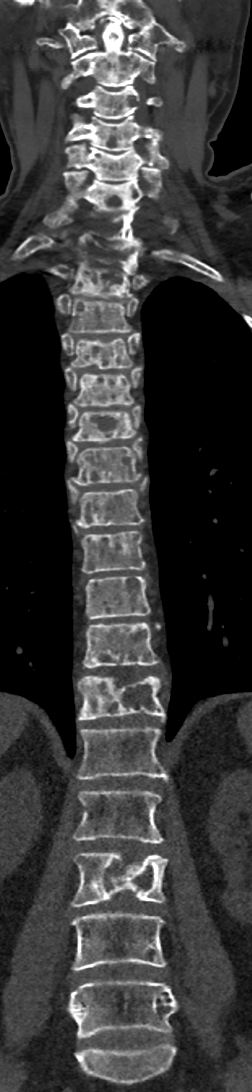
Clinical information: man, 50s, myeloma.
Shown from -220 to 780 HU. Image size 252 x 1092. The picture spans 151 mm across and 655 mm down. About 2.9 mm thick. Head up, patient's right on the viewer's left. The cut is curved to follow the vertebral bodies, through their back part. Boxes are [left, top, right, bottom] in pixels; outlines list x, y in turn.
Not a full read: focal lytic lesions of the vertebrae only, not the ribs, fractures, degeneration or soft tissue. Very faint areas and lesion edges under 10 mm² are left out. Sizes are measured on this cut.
Coronal reconstruction of a spine CT, standard (polyenergetic) image; unenhanced low-dose dual-energy scan.
The image shows C1 to L5.
Spine lesions on this image:
[{"label": "focal osteolytic lesion", "size": "5 x 4 mm", "location": "[79, 62, 86, 68]"},
{"label": "focal osteolytic lesion", "size": "6 x 5 mm", "location": "[121, 56, 129, 64]"},
{"label": "focal osteolytic lesion", "size": "8 x 6 mm", "location": "[128, 96, 138, 107]"},
{"label": "focal osteolytic lesion", "size": "7 x 6 mm", "location": "[107, 137, 116, 147]"},
{"label": "focal osteolytic lesion", "size": "15 x 13 mm", "location": "in 5 parts (size of the first), [99, 214, 121, 238], [101, 262, 122, 283], [65, 231, 82, 255], [107, 196, 121, 206] and [84, 242, 96, 253]"},
{"label": "focal osteolytic lesion", "size": "5 x 3 mm", "location": "[132, 190, 137, 197]"},
{"label": "focal osteolytic lesion", "size": "6 x 5 mm", "location": "[76, 303, 83, 311]"},
{"label": "focal osteolytic lesion", "size": "7 x 4 mm", "location": "[94, 307, 100, 317]"},
{"label": "focal osteolytic lesion", "size": "6 x 4 mm", "location": "[92, 346, 98, 354]"},
{"label": "focal osteolytic lesion", "size": "7 x 4 mm", "location": "[102, 355, 108, 365]"},
{"label": "focal osteolytic lesion", "size": "16 x 10 mm", "location": "[91, 415, 116, 432]"},
{"label": "focal osteolytic lesion", "size": "6 x 2 mm", "location": "[83, 472, 86, 480]"},
{"label": "focal osteolytic lesion", "size": "6 x 5 mm", "location": "[91, 472, 99, 480]"},
{"label": "focal osteolytic lesion", "size": "7 x 5 mm", "location": "[122, 457, 130, 467]"},
{"label": "focal osteolytic lesion", "size": "12 x 4 mm", "location": "[85, 503, 91, 522]"},
{"label": "focal osteolytic lesion", "size": "5 x 4 mm", "location": "[107, 506, 114, 513]"},
{"label": "focal osteolytic lesion", "size": "8 x 4 mm", "location": "[114, 496, 122, 505]"},
{"label": "focal osteolytic lesion", "size": "8 x 5 mm", "location": "[88, 557, 95, 569]"},
{"label": "focal osteolytic lesion", "size": "5 x 4 mm", "location": "in 3 parts (size of the first), [115, 543, 121, 549], [133, 534, 138, 539] and [133, 559, 140, 564]"},
{"label": "focal osteolytic lesion", "size": "14 x 8 mm", "location": "[127, 577, 140, 600]"},
{"label": "focal osteolytic lesion", "size": "9 x 5 mm", "location": "[99, 654, 112, 662]"},
{"label": "focal osteolytic lesion", "size": "7 x 4 mm", "location": "[129, 651, 137, 660]"},
{"label": "focal osteolytic lesion", "size": "9 x 6 mm", "location": "[133, 631, 145, 640]"},
{"label": "focal osteolytic lesion", "size": "7 x 3 mm", "location": "[91, 702, 96, 712]"},
{"label": "focal osteolytic lesion", "size": "8 x 5 mm", "location": "[99, 683, 107, 695]"},
{"label": "focal osteolytic lesion", "size": "8 x 5 mm", "location": "[107, 702, 117, 713]"},
{"label": "focal osteolytic lesion", "size": "23 x 16 mm", "location": "[122, 682, 153, 709]"},
{"label": "focal osteolytic lesion", "size": "17 x 8 mm", "location": "[89, 795, 107, 818]"},
{"label": "focal osteolytic lesion", "size": "21 x 11 mm", "location": "in 3 parts (size of the first), outline [113, 862, 119, 863, 120, 866, 122, 866, 124, 863, 127, 864, 125, 866, 124, 873, 118, 876, 112, 875, 109, 878, 113, 886, 112, 888, 107, 890, 104, 885, 105, 869, 110, 867], [135, 868, 152, 888] and [119, 890, 131, 895]"},
{"label": "focal osteolytic lesion", "size": "18 x 11 mm", "location": "[109, 929, 127, 957]"},
{"label": "focal osteolytic lesion", "size": "7 x 4 mm", "location": "[147, 950, 155, 959]"},
{"label": "focal osteolytic lesion", "size": "14 x 5 mm", "location": "[116, 990, 124, 1012]"},
{"label": "focal osteolytic lesion", "size": "7 x 5 mm", "location": "[157, 1006, 165, 1017]"}]